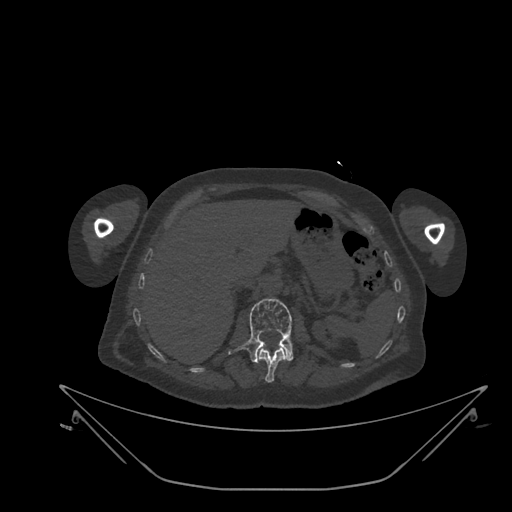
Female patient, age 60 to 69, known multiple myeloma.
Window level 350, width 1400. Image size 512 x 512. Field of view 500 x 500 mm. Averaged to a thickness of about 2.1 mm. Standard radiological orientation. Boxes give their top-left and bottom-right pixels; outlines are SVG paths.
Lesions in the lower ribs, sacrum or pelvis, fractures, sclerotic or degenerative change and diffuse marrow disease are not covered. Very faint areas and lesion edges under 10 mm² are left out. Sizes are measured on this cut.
CT, axial slice, full field of view, conventional reconstruction; low-dose, no contrast.
The slice lies in the lumbar spine.
The vertebra's cross-section is at x1=228 y1=299 x2=293 y2=361.
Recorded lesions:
Lytic lesion, 36 mm, seen as 3 separate areas, of which the first was measured, outline M261 304L263 305V310L261 313L258 312L254 318L255 322L258 324L260 323L259 318L266 314L267 310L271 311L272 313L278 305L286 311L287 316H283L280 320V323H277L279 322L278 318L275 319L274 317L269 316L268 318L274 327H268V323L264 319L261 322V324L264 325V327L262 329H256L255 328L257 324L252 322V313L255 308L258 311Z, x1=282 y1=319 x2=288 y2=332 and x1=270 y1=302 x2=275 y2=305; attenuation near -20 HU.